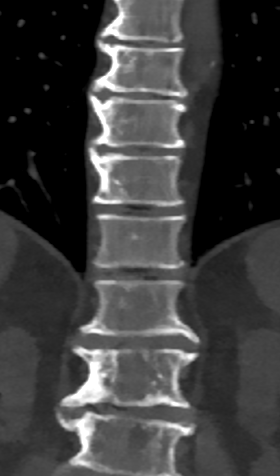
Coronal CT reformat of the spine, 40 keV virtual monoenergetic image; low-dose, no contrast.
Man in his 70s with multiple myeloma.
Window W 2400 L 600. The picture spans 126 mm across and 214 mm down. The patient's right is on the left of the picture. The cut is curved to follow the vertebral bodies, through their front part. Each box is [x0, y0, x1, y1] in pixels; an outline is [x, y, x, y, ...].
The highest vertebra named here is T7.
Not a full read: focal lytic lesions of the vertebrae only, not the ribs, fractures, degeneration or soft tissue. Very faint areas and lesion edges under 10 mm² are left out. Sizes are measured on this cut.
Vertebrae in view: T7 to L2.
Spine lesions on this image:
| Label | Size on this cut | Position |
|---|---|---|
| focal osteolytic lesion | 1.4 x 0.9 cm | [127, 424, 150, 453] |